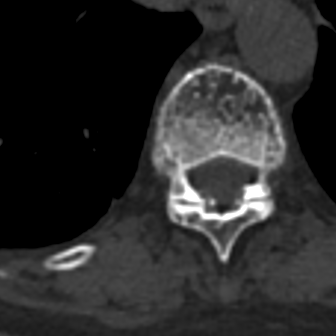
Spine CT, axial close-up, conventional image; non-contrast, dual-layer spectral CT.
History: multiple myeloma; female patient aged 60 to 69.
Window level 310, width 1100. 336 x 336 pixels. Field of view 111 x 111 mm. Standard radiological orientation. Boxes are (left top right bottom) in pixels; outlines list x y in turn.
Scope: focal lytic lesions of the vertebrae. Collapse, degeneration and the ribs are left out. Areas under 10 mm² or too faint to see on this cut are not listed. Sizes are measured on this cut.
Region: thoracic spine.
Levels in the slice: T11 and T12.
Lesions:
Osteolytic lesion, 1.2 x 0.8 cm, seen as 3 separate areas, of which the first was measured, outline (221 75 230 75 233 83 242 81 246 86 242 94 225 94 213 103 217 79), outline (258 98 263 105 263 111 258 114 261 122 258 130 250 115 244 111 248 104 253 104) and (191 75 210 97).
Summary: one osteolytic lesion.